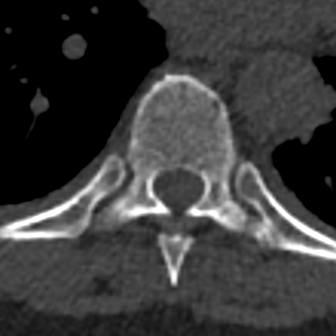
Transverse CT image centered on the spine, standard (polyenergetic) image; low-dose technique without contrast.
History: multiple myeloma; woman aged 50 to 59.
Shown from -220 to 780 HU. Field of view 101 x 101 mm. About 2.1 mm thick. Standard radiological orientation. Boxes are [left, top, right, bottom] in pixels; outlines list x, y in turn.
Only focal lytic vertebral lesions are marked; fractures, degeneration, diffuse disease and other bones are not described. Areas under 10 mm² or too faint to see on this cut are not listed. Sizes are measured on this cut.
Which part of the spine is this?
Thoracic spine.
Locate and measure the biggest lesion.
No focal lytic lesion is marked on this image.